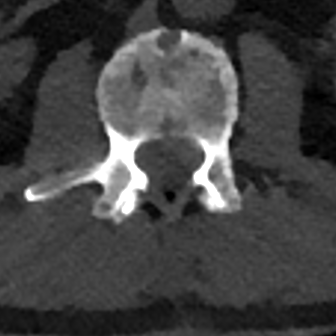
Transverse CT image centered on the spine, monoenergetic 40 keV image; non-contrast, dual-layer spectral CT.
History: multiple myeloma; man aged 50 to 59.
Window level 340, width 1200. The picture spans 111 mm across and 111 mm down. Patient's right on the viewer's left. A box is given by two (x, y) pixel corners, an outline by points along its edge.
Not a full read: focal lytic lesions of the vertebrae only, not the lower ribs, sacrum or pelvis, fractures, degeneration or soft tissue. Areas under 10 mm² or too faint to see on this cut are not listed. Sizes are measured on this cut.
Lumbar spine.
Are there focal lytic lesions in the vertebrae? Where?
9 x 6 mm focal lytic lesion, at (131, 62)-(148, 90). 8 x 6 mm focal lytic lesion, at (158, 32)-(179, 49). 5 x 4 mm focal lytic lesion, at (161, 116)-(174, 129).
Summary: three focal lytic lesions. The largest measures 9 x 6 mm.